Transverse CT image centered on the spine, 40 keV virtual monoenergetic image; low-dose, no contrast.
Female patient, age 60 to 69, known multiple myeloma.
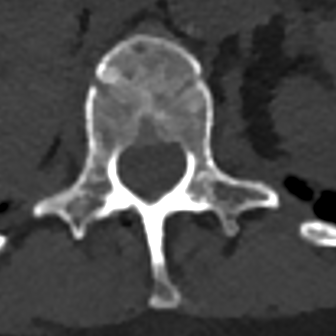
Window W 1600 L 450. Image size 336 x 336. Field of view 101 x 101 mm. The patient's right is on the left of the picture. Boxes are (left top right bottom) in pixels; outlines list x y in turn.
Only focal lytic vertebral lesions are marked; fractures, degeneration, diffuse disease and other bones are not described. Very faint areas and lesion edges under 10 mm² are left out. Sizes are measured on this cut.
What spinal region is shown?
Lumbar spine.
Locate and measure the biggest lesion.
- Osteolytic lesion, 7 mm, at (101 129 111 150).